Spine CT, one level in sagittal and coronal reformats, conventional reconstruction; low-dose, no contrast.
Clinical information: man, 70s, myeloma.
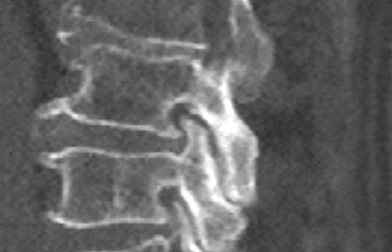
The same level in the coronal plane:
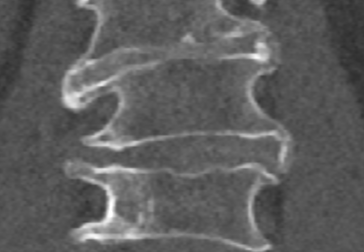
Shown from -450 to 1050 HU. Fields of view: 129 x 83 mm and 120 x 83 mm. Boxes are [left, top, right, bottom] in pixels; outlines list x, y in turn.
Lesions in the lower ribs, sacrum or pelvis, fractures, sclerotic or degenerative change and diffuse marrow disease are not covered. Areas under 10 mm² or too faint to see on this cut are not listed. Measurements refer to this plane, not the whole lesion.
The pictures show the lumbar spine.
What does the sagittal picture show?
20 x 9 mm focal osteolytic lesion, at [93, 92, 151, 122].
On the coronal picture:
10 x 8 mm focal osteolytic lesion, at [128, 114, 158, 138].
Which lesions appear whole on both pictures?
Sagittal [93, 92, 151, 122] matches coronal [128, 114, 158, 138]; AP 19 mm, transverse 10 mm, craniocaudal 10 mm.